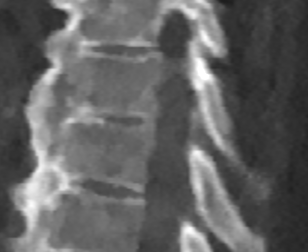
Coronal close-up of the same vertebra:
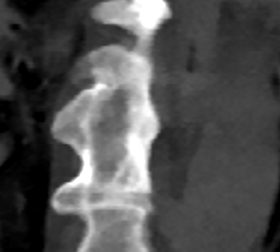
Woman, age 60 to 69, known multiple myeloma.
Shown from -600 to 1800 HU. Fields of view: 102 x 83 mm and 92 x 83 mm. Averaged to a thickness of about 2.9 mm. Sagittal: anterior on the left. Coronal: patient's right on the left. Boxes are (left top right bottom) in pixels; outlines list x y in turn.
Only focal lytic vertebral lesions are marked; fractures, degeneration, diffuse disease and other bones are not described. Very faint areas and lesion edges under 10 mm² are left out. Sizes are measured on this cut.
Sagittal and coronal CT close-ups of one vertebra, virtual monoenergetic reconstruction at 40 keV; non-contrast, dual-layer spectral CT.
The pictures show the thoracic spine.
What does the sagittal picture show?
| Label | Size on this cut | Position |
|---|---|---|
| osteolytic lesion | 1.9 x 0.7 cm | outline (64 72 67 74 65 80 74 89 73 93 65 98 65 116 55 129 47 122 47 115 56 105 53 87 60 74) |
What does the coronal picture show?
| Finding | Size | Location |
|---|---|---|
| osteolytic lesion | 2.1 x 1.0 cm | outline (116 90 123 90 125 98 123 104 125 111 121 117 126 125 125 131 122 136 114 136 108 141 105 148 99 149 96 148 98 139 93 134 104 116 101 111 112 108 110 101) |
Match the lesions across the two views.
The lesion at (47 72 74 129) (sagittal) is the one at (93 90 126 149) (coronal): 9 mm front to back, 11 mm side to side, 20 mm tall.